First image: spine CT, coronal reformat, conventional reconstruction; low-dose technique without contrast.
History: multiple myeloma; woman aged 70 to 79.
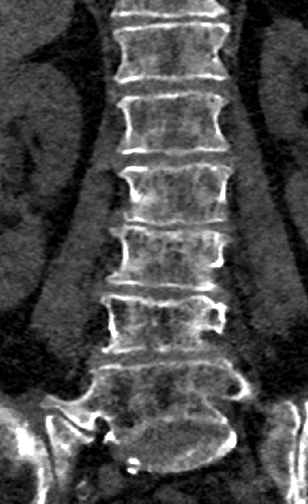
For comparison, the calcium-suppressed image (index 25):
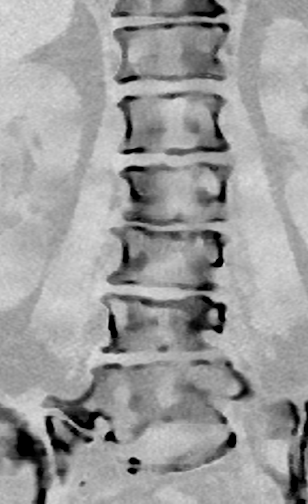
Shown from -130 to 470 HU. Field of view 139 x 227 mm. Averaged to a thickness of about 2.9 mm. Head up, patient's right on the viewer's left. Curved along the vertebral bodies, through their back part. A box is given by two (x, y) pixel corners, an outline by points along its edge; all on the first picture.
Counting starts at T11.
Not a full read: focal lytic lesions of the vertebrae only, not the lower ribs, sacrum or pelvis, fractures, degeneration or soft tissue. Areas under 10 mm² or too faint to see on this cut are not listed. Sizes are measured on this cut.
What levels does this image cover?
The image shows T11 to L5.
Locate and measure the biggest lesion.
19 mm focal osteolytic lesion, outline (120, 385) (125, 385) (127, 387) (128, 398) (126, 407) (129, 412) (133, 412) (136, 416) (130, 426) (120, 423) (120, 415) (124, 409) (118, 405) (118, 397) (113, 393); mean about -40 HU.
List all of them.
- 12 mm focal osteolytic lesion, at (111, 301)-(125, 324); mean about -20 HU.
- 11 mm focal osteolytic lesion, at (152, 308)-(170, 330); mean about -30 HU.
- 19 mm focal osteolytic lesion, outline (120, 385) (125, 385) (127, 387) (128, 398) (126, 407) (129, 412) (133, 412) (136, 416) (130, 426) (120, 423) (120, 415) (124, 409) (118, 405) (118, 397) (113, 393); mean about -40 HU.
- 16 mm focal osteolytic lesion, at (156, 373)-(175, 407); mean about -30 HU.
- 6 mm focal osteolytic lesion, at (227, 385)-(239, 394).